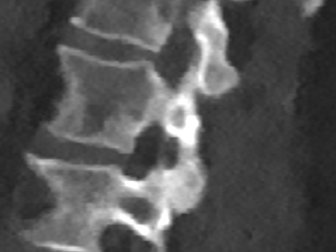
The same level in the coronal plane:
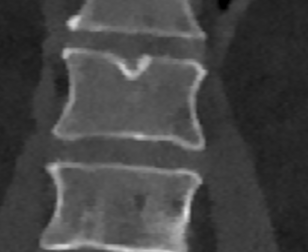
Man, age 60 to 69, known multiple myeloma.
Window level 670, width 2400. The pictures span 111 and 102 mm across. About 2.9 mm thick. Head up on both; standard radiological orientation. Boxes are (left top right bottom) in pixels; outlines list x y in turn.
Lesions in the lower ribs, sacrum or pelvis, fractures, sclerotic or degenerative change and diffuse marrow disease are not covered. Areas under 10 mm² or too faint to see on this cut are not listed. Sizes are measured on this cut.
Spine CT, one level in sagittal and coronal reformats, 40 keV virtual monoenergetic image; non-contrast, dual-layer spectral CT.
Thoracic and lumbar spine.
Centered on L1. Also in view: T12 and L2.
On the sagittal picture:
[{"label": "lytic lesion", "size": "10 x 8 mm", "location": "(83 105 109 132)"}]
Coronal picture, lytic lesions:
[{"label": "lytic lesion", "size": "11 x 7 mm", "location": "(169 106 192 139)"},
{"label": "lytic lesion", "size": "6 x 4 mm", "location": "(134 194 145 210)"}]
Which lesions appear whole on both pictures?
The lesion at (83 105 109 132) (sagittal) is the one at (169 106 192 139) (coronal): 9 mm front to back, 8 mm side to side, 11 mm tall.